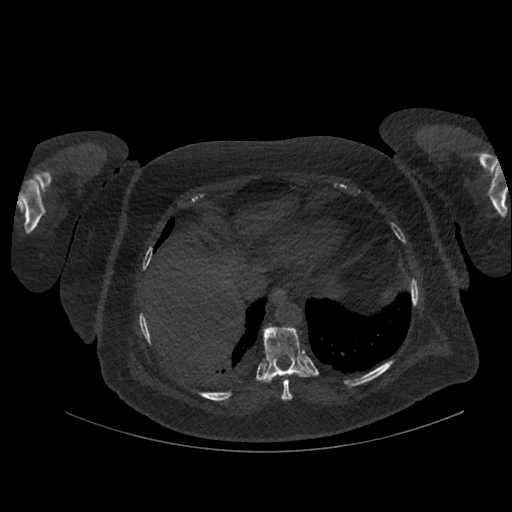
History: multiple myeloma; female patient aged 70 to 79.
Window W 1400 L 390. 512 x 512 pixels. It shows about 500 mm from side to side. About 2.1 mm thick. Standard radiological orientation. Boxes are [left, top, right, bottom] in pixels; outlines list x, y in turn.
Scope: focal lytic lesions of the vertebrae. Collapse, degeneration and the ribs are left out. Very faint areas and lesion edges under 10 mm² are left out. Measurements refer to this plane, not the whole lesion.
CT, axial slice, full field of view, conventional image; non-contrast, dual-layer spectral CT.
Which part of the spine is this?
The slice lies in the thoracic spine.
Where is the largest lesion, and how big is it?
Osteolytic lesion, 1.4 x 0.7 cm, seen as 3 separate areas, of which the first was measured, [287, 337, 295, 348], [294, 349, 297, 357] and [294, 359, 297, 366]; mean about 70 HU.
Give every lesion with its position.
Osteolytic lesion, 0.9 x 0.7 cm, at [269, 338, 276, 344].
Osteolytic lesion, 1.4 x 0.7 cm, seen as 3 separate areas, of which the first was measured, [287, 337, 295, 348], [294, 349, 297, 357] and [294, 359, 297, 366]; mean about 70 HU.